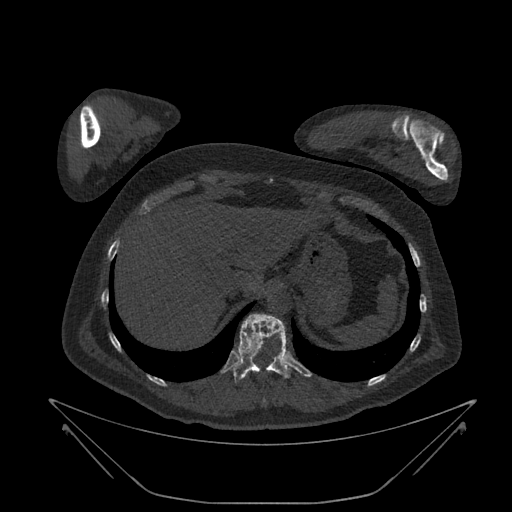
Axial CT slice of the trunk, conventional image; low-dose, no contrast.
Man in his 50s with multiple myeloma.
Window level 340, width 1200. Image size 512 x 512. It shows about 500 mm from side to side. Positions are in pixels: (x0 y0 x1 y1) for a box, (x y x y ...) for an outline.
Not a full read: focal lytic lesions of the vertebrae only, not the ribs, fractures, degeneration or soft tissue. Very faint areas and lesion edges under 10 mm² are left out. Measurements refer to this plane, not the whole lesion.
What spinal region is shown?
Region: thoracic spine.
Vertebra: (233 314 290 382).
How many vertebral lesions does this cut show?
Four lytic lesions.
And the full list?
Lytic lesion, 16 x 8 mm, at (242 353 249 368); mean about 70 HU.
Lytic lesion, 10 x 8 mm, at (243 327 252 336); mean about 60 HU.
Lytic lesion, 8 x 6 mm, seen as 2 separate areas, of which the first was measured, (261 326 268 332) and (255 324 258 331).
Lytic lesion, 24 x 20 mm, outline (276 333 279 334 278 337 281 341 280 351 278 354 274 355 270 352 263 351 261 349 264 343 263 338 269 338); mean about 40 HU.